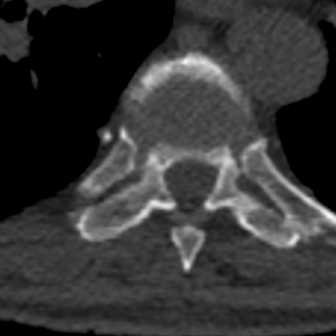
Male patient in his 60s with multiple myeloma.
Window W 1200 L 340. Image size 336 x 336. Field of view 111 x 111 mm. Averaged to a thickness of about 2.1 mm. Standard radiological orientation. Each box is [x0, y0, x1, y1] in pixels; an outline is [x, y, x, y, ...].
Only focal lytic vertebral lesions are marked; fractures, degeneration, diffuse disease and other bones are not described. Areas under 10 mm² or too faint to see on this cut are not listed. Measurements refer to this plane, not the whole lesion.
Spine CT, axial close-up, conventional image; low-dose technique without contrast.
Region: thoracic spine.
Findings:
No lytic lesion was outlined on this cut.